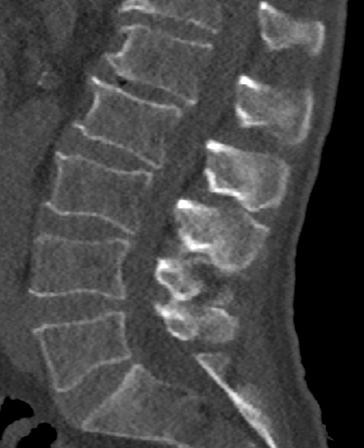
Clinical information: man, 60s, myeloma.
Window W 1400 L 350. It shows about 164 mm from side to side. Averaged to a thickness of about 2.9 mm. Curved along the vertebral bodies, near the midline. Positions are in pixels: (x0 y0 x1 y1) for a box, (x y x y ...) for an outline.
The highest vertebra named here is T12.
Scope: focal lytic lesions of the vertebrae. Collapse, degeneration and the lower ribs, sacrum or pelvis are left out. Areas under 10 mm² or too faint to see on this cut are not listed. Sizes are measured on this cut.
Sagittal CT reformat of the spine, conventional image; non-contrast, dual-layer spectral CT.
Levels shown: T12 to L5.
Spine lesions on this image:
9 x 7 mm osteolytic lesion, at (147 52 162 70).
Summary: one osteolytic lesion.